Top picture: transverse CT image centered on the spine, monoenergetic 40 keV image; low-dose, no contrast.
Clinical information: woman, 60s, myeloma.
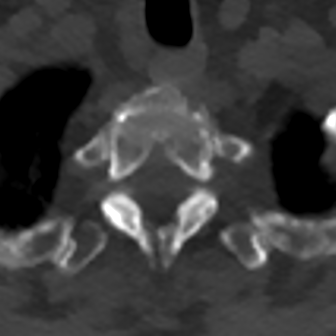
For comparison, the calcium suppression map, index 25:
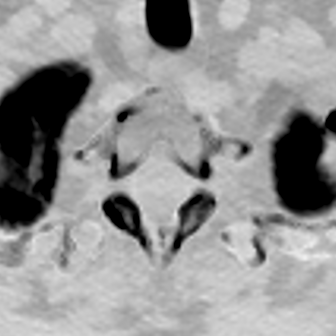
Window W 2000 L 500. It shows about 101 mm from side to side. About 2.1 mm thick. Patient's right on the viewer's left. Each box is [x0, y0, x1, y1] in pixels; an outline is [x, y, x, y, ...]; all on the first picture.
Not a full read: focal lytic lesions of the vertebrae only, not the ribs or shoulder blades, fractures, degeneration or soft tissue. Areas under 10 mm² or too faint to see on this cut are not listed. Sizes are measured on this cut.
Cervical and thoracic spine.
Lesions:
7 x 5 mm focal osteolytic lesion, outline [188, 141, 198, 145, 198, 152, 190, 162, 178, 155, 178, 151].